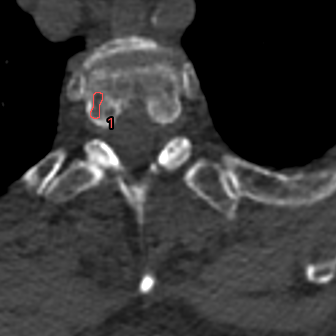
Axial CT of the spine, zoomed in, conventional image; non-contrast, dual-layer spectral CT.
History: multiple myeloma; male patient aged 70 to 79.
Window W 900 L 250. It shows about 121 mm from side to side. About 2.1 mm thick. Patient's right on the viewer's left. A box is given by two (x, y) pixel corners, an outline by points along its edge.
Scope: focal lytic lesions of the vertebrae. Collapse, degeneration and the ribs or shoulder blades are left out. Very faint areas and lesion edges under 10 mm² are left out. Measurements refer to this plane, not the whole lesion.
The slice lies in the thoracic spine.
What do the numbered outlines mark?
1. Osteolytic lesion, 0.9 x 0.3 cm, at (91, 93)-(101, 117).